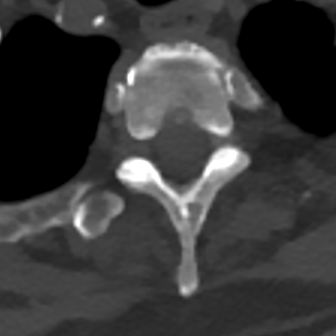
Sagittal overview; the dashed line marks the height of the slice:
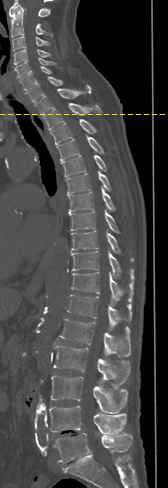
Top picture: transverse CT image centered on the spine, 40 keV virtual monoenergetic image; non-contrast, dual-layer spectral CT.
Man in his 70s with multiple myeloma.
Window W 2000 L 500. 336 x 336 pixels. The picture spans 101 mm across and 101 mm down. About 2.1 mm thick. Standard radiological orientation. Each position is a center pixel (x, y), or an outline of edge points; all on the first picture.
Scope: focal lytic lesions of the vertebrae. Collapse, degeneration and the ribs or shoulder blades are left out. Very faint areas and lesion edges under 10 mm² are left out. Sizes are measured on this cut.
The slice cuts parts of T1, T2 and T3.
Recorded lesions:
No lytic lesion is recorded on this cut.